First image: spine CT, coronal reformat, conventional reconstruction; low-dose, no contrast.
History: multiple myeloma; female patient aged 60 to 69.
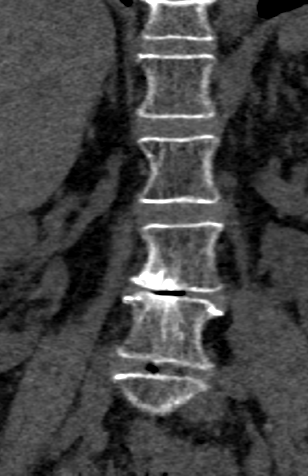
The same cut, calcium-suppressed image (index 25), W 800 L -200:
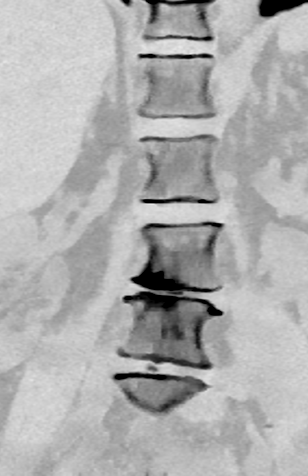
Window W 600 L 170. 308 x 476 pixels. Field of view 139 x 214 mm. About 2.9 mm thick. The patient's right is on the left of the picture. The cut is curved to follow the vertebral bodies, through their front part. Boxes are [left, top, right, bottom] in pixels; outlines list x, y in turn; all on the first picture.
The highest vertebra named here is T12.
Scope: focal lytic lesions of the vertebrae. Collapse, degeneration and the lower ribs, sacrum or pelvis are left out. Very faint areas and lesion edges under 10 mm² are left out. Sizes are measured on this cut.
Levels shown: T12 to L5.
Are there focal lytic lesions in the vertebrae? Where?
0.5 x 0.3 cm focal lytic lesion, at [153, 144, 159, 154]. 1.0 x 0.5 cm focal lytic lesion, at [164, 186, 185, 196]. 0.5 x 0.3 cm focal lytic lesion, at [179, 236, 189, 243].
Summary: three focal lytic lesions. The largest measures 1.0 x 0.5 cm.